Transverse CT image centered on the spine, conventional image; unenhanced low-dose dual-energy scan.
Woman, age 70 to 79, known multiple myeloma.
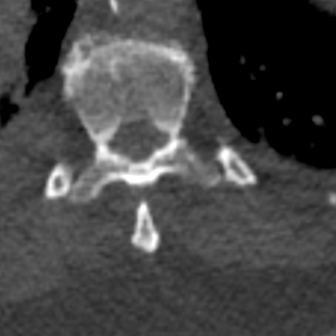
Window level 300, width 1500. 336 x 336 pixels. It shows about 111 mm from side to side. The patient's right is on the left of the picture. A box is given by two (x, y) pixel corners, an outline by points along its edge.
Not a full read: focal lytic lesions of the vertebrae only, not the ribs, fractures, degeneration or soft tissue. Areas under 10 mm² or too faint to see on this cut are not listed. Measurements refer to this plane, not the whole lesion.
The slice lies in the thoracic spine.
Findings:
| Label | Size on this cut | Position |
|---|---|---|
| osteolytic lesion | 6 x 4 mm | (151, 69)-(166, 83) |